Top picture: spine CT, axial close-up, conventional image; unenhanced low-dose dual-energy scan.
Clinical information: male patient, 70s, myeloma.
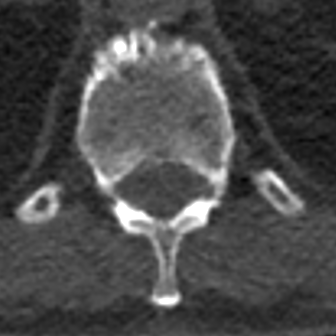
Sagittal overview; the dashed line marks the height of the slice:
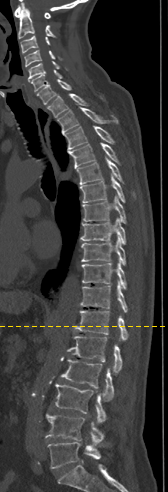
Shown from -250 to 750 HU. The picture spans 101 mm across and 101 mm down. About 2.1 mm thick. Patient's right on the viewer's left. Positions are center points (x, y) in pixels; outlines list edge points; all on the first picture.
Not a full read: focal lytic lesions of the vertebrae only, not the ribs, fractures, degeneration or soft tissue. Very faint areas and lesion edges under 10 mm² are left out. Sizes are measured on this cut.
This is T12.
Recorded lesions:
No lytic lesion is recorded on this cut.